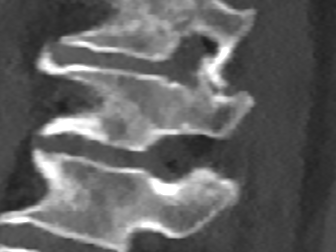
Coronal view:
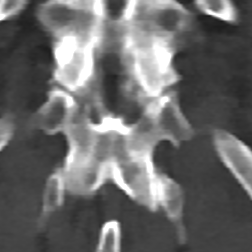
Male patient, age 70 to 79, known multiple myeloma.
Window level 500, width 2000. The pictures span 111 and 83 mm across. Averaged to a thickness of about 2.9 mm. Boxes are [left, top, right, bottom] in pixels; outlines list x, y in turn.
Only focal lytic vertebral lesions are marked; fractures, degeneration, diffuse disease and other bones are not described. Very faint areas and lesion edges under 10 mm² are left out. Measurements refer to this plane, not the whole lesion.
Two enlarged CT reformats of a vertebra, sagittal then coronal, monoenergetic 40 keV image; low-dose, no contrast.
Region: thoracic and lumbar spine.
Centered on T12. Neighbors in view: T11 and L1.
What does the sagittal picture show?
Lytic lesion, 0.9 x 0.5 cm, at [207, 108, 230, 129].
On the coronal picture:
- Lytic lesion, 0.8 x 0.4 cm, at [46, 104, 63, 126].
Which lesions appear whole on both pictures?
Sagittal [207, 108, 230, 129] matches coronal [46, 104, 63, 126]; AP 8 mm, transverse 6 mm, craniocaudal 7 mm.